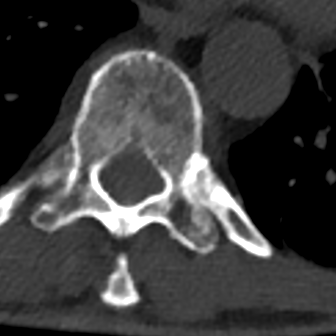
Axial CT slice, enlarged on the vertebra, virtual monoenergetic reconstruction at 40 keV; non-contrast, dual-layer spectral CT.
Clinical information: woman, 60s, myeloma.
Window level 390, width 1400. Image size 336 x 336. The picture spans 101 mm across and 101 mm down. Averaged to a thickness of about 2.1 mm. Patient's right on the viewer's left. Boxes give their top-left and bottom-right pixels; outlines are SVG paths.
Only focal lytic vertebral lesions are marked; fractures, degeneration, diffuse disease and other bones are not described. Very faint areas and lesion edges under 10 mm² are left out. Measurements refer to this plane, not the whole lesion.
Thoracic spine.
Lesions:
[{"label": "osteolytic lesion", "size": "6 x 3 mm", "location": "x1=120 y1=71 x2=134 y2=86"},
{"label": "osteolytic lesion", "size": "7 x 5 mm", "location": "x1=155 y1=107 x2=176 y2=124"}]